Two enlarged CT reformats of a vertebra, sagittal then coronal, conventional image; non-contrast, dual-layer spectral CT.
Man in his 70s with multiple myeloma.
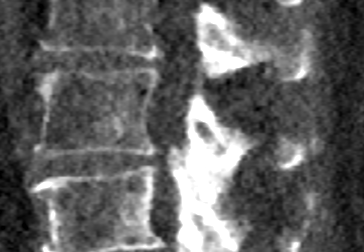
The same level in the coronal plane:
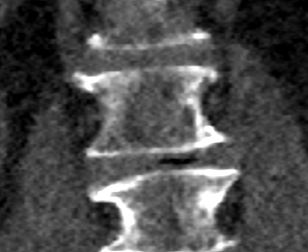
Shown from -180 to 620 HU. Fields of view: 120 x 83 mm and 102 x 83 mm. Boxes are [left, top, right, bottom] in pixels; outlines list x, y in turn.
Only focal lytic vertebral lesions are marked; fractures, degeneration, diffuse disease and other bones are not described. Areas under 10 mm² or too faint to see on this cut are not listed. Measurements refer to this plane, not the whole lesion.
Lumbar spine.
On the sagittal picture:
0.5 x 0.4 cm focal lytic lesion, at [48, 130, 63, 142].
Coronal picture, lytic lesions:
0.5 x 0.4 cm focal lytic lesion, at [128, 129, 142, 141].
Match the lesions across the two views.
Sagittal [48, 130, 63, 142] matches coronal [128, 129, 142, 141]; AP 5 mm, transverse 5 mm, craniocaudal 4 mm.